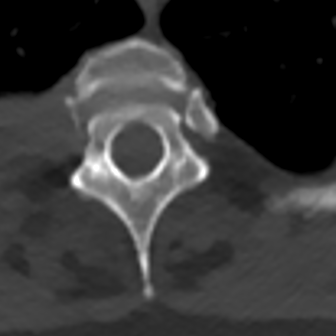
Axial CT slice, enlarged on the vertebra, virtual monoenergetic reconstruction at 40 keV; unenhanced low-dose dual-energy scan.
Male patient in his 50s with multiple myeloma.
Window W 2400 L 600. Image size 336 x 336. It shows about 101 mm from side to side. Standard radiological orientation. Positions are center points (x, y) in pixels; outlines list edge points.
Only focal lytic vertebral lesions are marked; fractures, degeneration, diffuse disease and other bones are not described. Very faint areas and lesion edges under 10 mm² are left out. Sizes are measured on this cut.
Region: thoracic spine.
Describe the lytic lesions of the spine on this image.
No lytic lesion was outlined on this cut.